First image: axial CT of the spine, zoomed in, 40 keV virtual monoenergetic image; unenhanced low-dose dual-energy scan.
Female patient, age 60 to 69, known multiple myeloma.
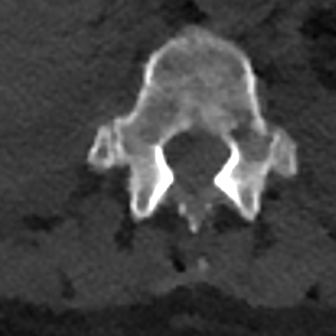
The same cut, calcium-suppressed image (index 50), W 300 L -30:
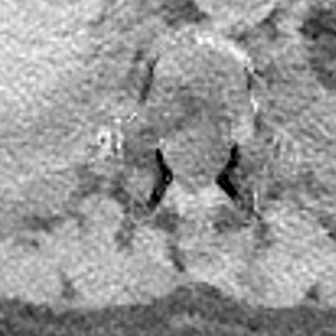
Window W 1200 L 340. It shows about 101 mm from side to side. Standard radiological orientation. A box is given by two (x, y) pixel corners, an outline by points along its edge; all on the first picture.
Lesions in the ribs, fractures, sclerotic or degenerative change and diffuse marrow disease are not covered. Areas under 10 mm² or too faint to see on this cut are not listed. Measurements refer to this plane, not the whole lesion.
Thoracic spine.
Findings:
Focal lytic lesion, 0.9 x 0.6 cm, at (231, 113)-(250, 141).
Total: one focal lytic lesion.